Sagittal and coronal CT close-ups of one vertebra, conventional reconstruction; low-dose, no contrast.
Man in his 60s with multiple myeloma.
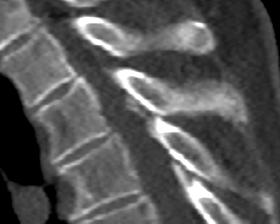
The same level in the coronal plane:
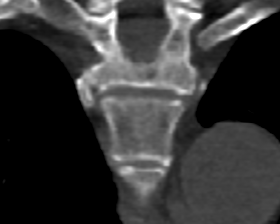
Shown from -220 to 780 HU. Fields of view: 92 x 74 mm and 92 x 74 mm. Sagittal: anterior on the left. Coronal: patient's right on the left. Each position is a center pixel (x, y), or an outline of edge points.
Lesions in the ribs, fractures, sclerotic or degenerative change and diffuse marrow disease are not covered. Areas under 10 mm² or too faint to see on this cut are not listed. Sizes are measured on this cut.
Thoracic spine.
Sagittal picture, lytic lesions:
Focal osteolytic lesion, 9 x 5 mm, at center (60, 124).
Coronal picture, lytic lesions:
Focal osteolytic lesion, 9 x 5 mm, at center (123, 126).
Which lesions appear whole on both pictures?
The lesion at center (60, 124) (sagittal) is the one at center (123, 126) (coronal): 7 mm front to back, 6 mm side to side, 8 mm tall.